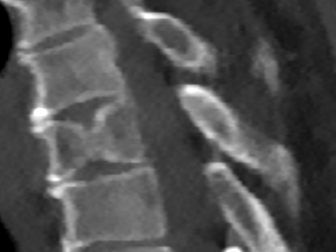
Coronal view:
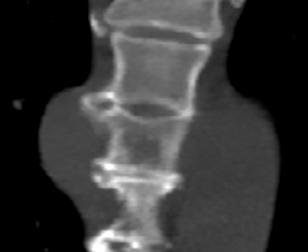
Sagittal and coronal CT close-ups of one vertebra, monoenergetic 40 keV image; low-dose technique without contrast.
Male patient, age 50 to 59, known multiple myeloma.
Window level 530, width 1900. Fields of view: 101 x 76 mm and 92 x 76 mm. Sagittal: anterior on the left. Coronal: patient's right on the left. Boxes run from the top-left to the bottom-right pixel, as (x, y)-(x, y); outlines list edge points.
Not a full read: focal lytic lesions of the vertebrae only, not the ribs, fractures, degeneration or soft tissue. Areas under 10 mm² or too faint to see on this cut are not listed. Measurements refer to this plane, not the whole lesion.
Thoracic spine.
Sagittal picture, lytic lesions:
Osteolytic lesion, partly visible, at (33, 0)-(66, 11).
Osteolytic lesion, 10 by 4 mm, at (56, 135)-(73, 165).
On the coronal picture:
- Osteolytic lesion, 13 by 8 mm, at (123, 135)-(158, 163).
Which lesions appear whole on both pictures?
Sagittal (56, 135)-(73, 165) matches coronal (123, 135)-(158, 163); AP 5 mm, transverse 11 mm, craniocaudal 9 mm.